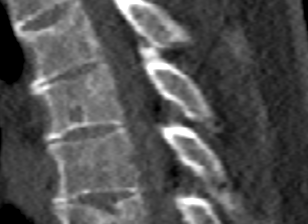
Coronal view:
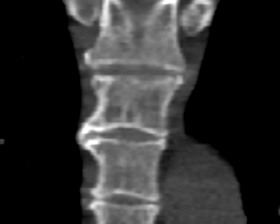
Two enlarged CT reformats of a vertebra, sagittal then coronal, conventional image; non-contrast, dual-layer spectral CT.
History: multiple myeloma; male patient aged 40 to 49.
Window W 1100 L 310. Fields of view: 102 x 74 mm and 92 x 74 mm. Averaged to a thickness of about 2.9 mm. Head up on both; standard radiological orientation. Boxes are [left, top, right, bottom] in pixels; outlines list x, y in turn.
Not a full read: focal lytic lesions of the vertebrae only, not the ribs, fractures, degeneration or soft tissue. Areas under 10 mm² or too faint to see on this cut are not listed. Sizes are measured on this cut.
Region: thoracic spine.
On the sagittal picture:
5 x 4 mm osteolytic lesion, at [70, 108, 82, 121]. Partly shown osteolytic lesion, at [70, 209, 79, 223].
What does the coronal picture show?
Osteolytic lesion, 7 x 3 mm, at [112, 5, 122, 25]. Osteolytic lesion, 6 x 5 mm, at [106, 106, 121, 121]. Osteolytic lesion, 8 x 6 mm, at [138, 92, 158, 111].
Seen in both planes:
Sagittal [70, 108, 82, 121] matches coronal [106, 106, 121, 121]; AP 4 mm, transverse 5 mm, craniocaudal 5 mm.